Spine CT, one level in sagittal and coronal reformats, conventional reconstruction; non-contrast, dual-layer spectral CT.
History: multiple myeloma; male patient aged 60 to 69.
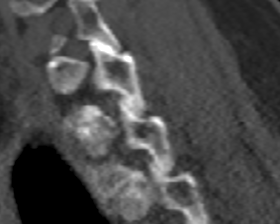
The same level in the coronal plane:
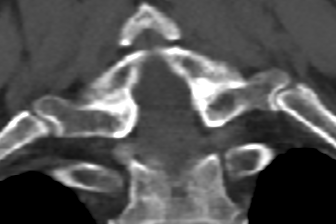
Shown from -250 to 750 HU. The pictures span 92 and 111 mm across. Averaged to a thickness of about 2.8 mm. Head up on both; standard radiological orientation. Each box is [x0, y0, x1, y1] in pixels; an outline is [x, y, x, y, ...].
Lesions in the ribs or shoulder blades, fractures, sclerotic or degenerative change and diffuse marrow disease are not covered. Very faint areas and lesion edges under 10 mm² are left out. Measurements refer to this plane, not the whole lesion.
The pictures show the cervical and thoracic spine.
The pictures are centered on T1. Also in view: C6, C7, T2 and T3.
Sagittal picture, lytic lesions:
5 by 4 mm lytic lesion, at [109, 62, 122, 74].
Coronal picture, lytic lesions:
6 by 4 mm lytic lesion, at [217, 94, 233, 107].
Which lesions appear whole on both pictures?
The lesion at [109, 62, 122, 74] (sagittal) is the one at [217, 94, 233, 107] (coronal): 4 mm front to back, 5 mm side to side, 4 mm tall.